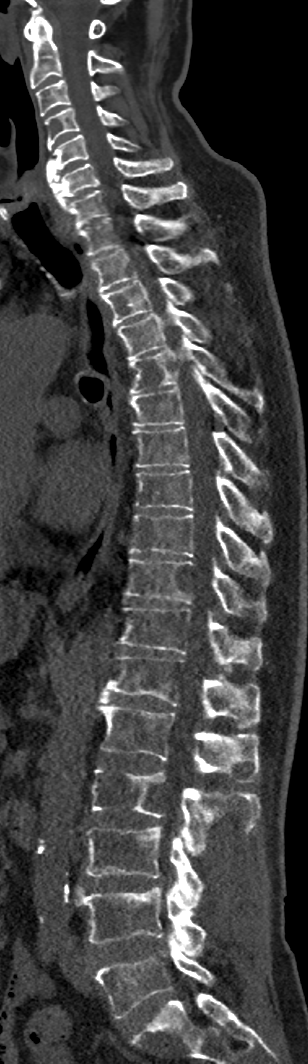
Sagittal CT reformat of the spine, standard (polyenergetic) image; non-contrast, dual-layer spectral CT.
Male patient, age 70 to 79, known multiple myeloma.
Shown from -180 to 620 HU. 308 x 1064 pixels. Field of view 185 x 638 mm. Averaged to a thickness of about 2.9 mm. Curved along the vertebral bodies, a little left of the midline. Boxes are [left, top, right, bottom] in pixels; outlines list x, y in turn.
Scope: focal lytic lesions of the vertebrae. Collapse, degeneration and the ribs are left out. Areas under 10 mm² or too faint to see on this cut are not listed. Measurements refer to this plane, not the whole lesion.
Vertebrae in view: C1 to L5.
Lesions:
Osteolytic lesion, 12 x 8 mm, at [50, 119, 62, 137].
Osteolytic lesion, 11 x 4 mm, at [95, 198, 104, 213].
Osteolytic lesion, 7 x 5 mm, at [125, 266, 132, 276].
Osteolytic lesion, 13 x 9 mm, at [113, 295, 130, 315].
Osteolytic lesion, 6 x 3 mm, at [131, 287, 136, 294].
Osteolytic lesion, 17 x 12 mm, outline [129, 327, 135, 327, 138, 331, 143, 331, 140, 335, 140, 342, 143, 343, 144, 346, 141, 350, 139, 350, 136, 353, 133, 353, 132, 342, 134, 340, 128, 337, 122, 331, 123, 329].
Osteolytic lesion, 19 x 16 mm, at [136, 360, 163, 388].
Osteolytic lesion, 8 x 6 mm, at [165, 360, 176, 371].
Osteolytic lesion, 7 x 4 mm, at [172, 395, 179, 406].
Osteolytic lesion, 8 x 5 mm, at [143, 434, 151, 446].
Osteolytic lesion, 15 x 8 mm, at [140, 476, 157, 500].
Osteolytic lesion, 20 x 9 mm, at [138, 518, 153, 549].
Osteolytic lesion, 18 x 10 mm, at [175, 564, 192, 593].
Osteolytic lesion, 16 x 11 mm, at [127, 611, 148, 635].
Osteolytic lesion, 11 x 8 mm, at [142, 673, 157, 687].
Osteolytic lesion, 12 x 10 mm, at [235, 761, 254, 777].
Osteolytic lesion, 29 x 20 mm, seen as 2 separate areas, of which the first was measured, outline [103, 773, 123, 775, 131, 784, 138, 784, 139, 796, 137, 803, 129, 808, 123, 805, 102, 806, 97, 804, 97, 779, 99, 774] and [143, 785, 161, 811].
Osteolytic lesion, 30 x 18 mm, outline [111, 832, 116, 833, 116, 836, 133, 834, 135, 840, 138, 842, 137, 849, 127, 851, 125, 854, 122, 851, 118, 855, 114, 854, 112, 856, 114, 861, 110, 864, 105, 864, 102, 860, 99, 864, 95, 864, 98, 858, 97, 854, 100, 853, 99, 849, 95, 849, 95, 841, 102, 837, 108, 837].
Osteolytic lesion, 24 x 18 mm, seen as 2 separate areas, of which the first was measured, outline [101, 899, 110, 903, 114, 908, 120, 907, 122, 909, 119, 914, 125, 921, 124, 926, 119, 934, 113, 937, 100, 938, 97, 929, 95, 905] and [134, 905, 156, 929].